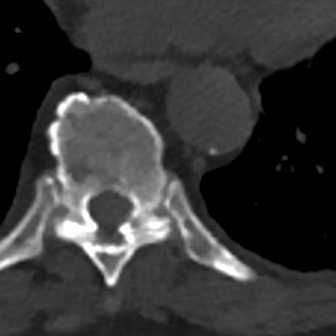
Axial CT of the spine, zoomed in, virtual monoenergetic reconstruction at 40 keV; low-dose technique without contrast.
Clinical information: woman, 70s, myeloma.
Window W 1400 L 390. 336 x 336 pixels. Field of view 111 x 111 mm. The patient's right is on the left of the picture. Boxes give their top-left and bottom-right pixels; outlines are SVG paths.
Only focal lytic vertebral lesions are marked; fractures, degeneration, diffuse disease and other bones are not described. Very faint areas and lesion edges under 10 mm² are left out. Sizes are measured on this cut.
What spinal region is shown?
The slice lies in the thoracic spine.
Vertebra: x1=48 y1=92 x2=165 y2=235.
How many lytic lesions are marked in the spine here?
One osteolytic lesion.
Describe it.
- Osteolytic lesion, 7 by 6 mm, at x1=69 y1=161 x2=90 y2=182.